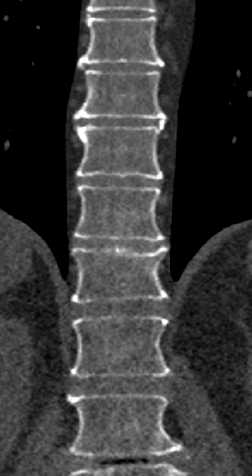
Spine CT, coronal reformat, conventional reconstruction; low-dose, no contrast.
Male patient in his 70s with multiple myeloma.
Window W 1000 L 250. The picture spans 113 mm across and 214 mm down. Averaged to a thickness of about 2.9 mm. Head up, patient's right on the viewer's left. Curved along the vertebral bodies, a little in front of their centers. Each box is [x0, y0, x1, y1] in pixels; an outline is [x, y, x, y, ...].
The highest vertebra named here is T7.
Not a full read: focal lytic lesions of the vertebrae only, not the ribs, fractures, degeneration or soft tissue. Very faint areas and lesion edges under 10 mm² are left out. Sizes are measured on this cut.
The image shows T7 to L3.
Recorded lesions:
No focal lytic lesion is marked on this image.